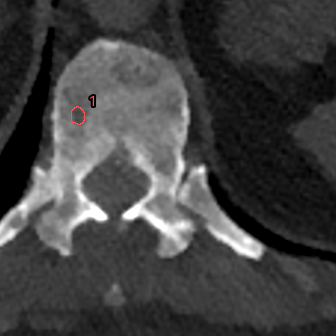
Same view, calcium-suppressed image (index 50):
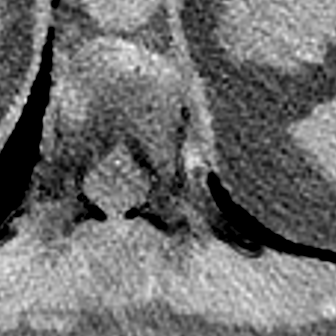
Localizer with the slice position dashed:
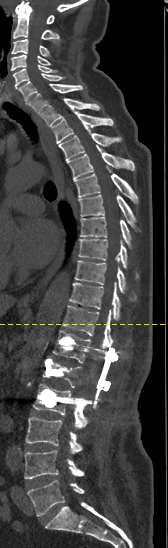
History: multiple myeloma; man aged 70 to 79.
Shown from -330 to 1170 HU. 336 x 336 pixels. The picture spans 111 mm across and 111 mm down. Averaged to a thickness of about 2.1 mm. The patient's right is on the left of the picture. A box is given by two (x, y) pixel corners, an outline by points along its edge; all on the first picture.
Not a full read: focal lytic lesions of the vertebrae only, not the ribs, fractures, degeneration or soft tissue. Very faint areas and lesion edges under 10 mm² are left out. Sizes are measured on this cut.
First image: axial CT slice, enlarged on the vertebra, virtual monoenergetic reconstruction at 40 keV; non-contrast, dual-layer spectral CT.
The slice passes through T11.
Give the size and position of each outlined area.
1. Lytic lesion, 5 x 4 mm, at (72, 107)-(83, 123).